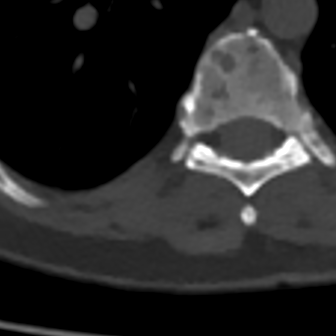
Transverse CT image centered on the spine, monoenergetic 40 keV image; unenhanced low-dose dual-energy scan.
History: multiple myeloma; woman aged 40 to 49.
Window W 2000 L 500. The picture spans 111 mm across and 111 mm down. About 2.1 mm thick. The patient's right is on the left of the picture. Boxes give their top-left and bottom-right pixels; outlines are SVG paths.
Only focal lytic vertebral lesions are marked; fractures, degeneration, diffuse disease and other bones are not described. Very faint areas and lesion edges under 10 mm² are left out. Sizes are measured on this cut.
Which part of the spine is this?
The slice lies in the thoracic spine.
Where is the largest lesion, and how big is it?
9 by 5 mm focal osteolytic lesion, at x1=212 y1=51 x2=234 y2=70.
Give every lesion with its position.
9 by 5 mm focal osteolytic lesion, at x1=212 y1=51 x2=234 y2=70.
6 by 4 mm focal osteolytic lesion, at x1=212 y1=86 x2=228 y2=97.